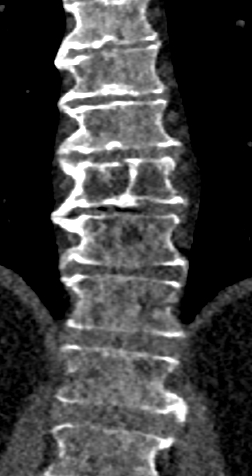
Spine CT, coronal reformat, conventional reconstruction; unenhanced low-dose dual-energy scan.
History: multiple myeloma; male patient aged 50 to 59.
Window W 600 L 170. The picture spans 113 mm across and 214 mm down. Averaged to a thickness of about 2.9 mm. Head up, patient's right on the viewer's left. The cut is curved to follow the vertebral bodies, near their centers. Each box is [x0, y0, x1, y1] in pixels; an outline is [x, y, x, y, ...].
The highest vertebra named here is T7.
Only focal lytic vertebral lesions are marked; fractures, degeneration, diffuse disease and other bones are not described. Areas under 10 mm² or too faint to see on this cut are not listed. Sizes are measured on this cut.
Vertebrae in view: T7 to L2.
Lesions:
5 x 3 mm osteolytic lesion, at [127, 9, 137, 16]. Osteolytic lesion, 22 x 13 mm, in 2 parts (size of the first), outline [125, 165, 128, 168, 128, 183, 119, 193, 107, 196, 92, 195, 83, 187, 90, 181, 92, 172, 95, 172, 99, 180, 108, 184, 111, 178, 111, 170] and outline [144, 163, 153, 164, 163, 177, 161, 190, 169, 194, 165, 198, 156, 195, 137, 195, 131, 190, 137, 182, 138, 176, 142, 170, 140, 165]. 6 x 2 mm osteolytic lesion, at [101, 220, 113, 225]. Osteolytic lesion, 10 x 8 mm, at [120, 224, 141, 243]. 7 x 5 mm osteolytic lesion, at [79, 278, 94, 288]. Osteolytic lesion, 10 x 6 mm, at [92, 303, 104, 324]. 4 x 3 mm osteolytic lesion, at [116, 288, 123, 297]. Osteolytic lesion, 6 x 4 mm, at [86, 369, 97, 377]. 9 x 6 mm osteolytic lesion, at [135, 358, 151, 376].
Total: nine osteolytic lesions. Largest: 22 x 13 mm.